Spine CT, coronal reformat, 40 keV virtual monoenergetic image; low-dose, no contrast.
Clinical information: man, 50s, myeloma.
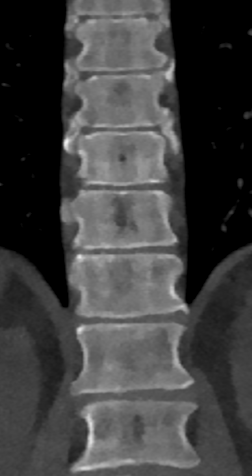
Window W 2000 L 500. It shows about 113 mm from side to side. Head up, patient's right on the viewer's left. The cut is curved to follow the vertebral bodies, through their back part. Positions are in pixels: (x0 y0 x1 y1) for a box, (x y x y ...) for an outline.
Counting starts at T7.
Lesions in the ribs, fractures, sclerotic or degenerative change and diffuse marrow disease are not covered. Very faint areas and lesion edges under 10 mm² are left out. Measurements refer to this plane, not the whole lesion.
Vertebrae in view: T7 to L2.
Findings:
No lytic lesion was outlined on this cut.